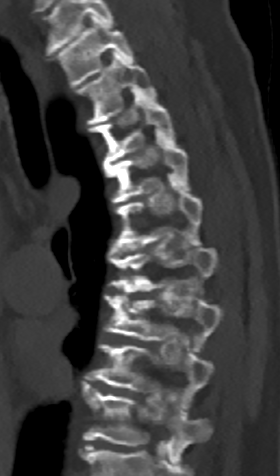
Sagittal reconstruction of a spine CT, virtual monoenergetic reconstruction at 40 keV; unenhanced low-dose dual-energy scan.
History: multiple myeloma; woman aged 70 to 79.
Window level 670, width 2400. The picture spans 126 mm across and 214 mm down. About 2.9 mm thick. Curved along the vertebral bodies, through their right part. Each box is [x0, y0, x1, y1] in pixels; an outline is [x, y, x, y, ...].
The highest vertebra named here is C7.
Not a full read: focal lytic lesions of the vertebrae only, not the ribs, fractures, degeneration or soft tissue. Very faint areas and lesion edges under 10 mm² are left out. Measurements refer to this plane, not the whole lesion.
Vertebrae in view: C7 to T11.
Spine lesions on this image:
Lytic lesion, 0.8 x 0.5 cm, in 2 parts (size of the first), [118, 69, 132, 82] and [137, 73, 145, 87]. Lytic lesion, 0.6 x 0.2 cm, at [129, 327, 141, 332].
In all, two lytic lesions on this image. The largest measures 0.8 x 0.5 cm.